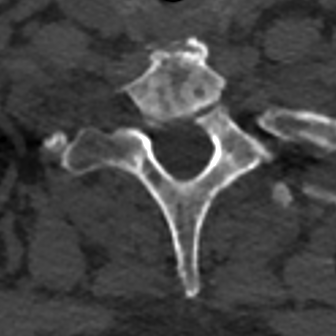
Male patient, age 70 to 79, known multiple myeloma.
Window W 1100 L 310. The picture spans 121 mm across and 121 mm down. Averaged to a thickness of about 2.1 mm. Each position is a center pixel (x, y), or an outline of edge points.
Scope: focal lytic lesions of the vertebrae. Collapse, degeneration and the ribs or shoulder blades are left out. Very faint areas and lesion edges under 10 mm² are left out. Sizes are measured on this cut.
Spine CT, axial close-up, conventional image; non-contrast, dual-layer spectral CT.
Cervical and thoracic spine.
Lesions:
Osteolytic lesion, 7 by 5 mm, at center (179, 75).
In all, one osteolytic lesion on this image.